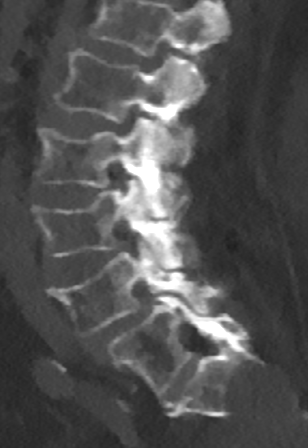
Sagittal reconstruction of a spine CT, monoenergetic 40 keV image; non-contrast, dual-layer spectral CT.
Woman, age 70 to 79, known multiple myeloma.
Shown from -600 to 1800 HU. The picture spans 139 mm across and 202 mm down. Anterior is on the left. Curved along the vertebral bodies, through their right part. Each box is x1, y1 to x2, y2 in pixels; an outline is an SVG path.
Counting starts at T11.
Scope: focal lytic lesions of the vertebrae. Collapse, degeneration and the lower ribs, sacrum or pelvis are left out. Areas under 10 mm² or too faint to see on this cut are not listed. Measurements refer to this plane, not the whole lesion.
Levels shown: T11 to L5.
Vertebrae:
T11: x1=215 y1=6 x2=227 y2=21
T12: x1=90 y1=0 x2=229 y2=56
L1: x1=54 y1=51 x2=203 y2=163
L2: x1=36 y1=118 x2=182 y2=219
L3: x1=32 y1=179 x2=193 y2=268
L4: x1=47 y1=243 x2=222 y2=336
L5: x1=109 y1=296 x2=246 y2=392
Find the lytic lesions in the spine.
- 0.8 x 0.4 cm focal osteolytic lesion, at x1=67 y1=144 x2=85 y2=153.
- 1.4 x 0.7 cm focal osteolytic lesion, at x1=71 y1=292 x2=88 y2=320.
- 0.9 x 0.6 cm focal osteolytic lesion, at x1=91 y1=277 x2=111 y2=292.
- 2.3 x 1.1 cm focal osteolytic lesion, outline M138 332H144L153 340H157L164 344V347L171 357L172 367L170 371H166L158 366H152L151 361L154 359V356L147 351H140L143 345L137 336Z.